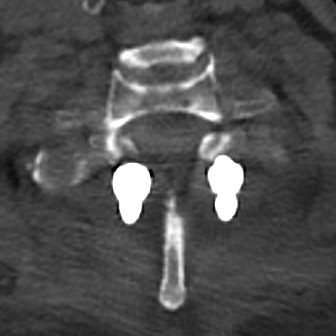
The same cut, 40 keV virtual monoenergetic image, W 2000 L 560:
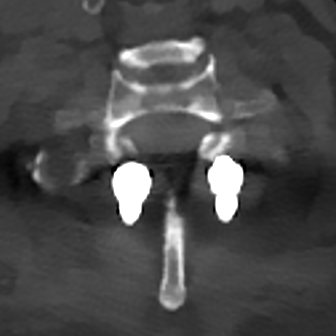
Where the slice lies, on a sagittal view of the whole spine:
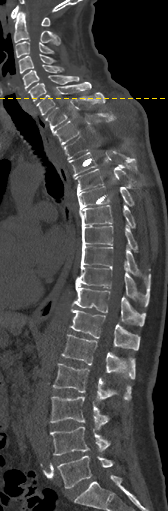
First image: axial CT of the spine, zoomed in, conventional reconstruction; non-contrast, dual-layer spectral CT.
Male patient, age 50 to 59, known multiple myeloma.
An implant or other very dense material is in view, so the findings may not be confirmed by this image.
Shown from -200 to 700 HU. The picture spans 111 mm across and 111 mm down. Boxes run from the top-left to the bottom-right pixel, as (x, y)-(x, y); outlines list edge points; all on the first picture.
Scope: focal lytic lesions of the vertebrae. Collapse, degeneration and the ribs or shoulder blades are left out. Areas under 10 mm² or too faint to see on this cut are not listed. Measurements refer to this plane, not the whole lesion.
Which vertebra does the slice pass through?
Levels in the slice: C6, C7 and T1.
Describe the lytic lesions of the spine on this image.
No lytic lesion is recorded on this cut.